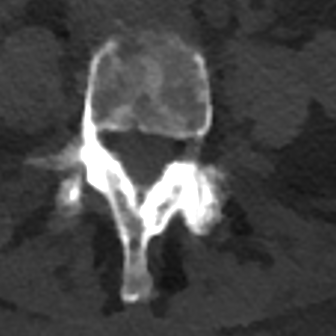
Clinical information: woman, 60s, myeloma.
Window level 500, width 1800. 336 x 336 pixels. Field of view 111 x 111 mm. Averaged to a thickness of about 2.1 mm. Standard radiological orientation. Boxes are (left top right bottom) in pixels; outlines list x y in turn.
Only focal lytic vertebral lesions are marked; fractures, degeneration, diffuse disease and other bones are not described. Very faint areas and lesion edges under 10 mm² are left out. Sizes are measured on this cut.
Transverse CT image centered on the spine, virtual monoenergetic reconstruction at 40 keV; unenhanced low-dose dual-energy scan.
The slice lies in the lumbar spine.
The slice cuts parts of L4 and L5.
Vertebra: (26 32 219 299).
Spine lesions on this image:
| Label | Size on this cut | Position |
|---|---|---|
| focal osteolytic lesion | 1.1 x 0.8 cm | (94 88 119 119) |
| focal osteolytic lesion | 0.9 x 0.7 cm | (118 37 145 61) |
| focal osteolytic lesion | 0.7 x 0.5 cm | (136 94 152 115) |
| focal osteolytic lesion | 1.5 x 0.8 cm | outline (170 87 190 88 194 100 202 106 202 117 198 110 189 109 183 92 176 97 178 109 163 101 162 94) |